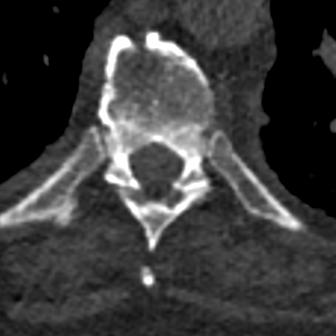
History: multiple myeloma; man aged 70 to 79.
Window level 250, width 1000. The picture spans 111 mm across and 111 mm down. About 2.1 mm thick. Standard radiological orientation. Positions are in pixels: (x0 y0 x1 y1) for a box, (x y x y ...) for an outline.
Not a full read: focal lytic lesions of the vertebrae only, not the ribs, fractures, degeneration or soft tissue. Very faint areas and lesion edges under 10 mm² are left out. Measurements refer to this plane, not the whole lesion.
Axial CT of the spine, zoomed in, conventional reconstruction; low-dose technique without contrast.
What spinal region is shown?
The slice lies in the thoracic spine.
Levels in the slice: T8 and T9.
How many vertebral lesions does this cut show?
One focal osteolytic lesion.
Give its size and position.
Focal osteolytic lesion, 1.7 x 1.2 cm, outline (140 47 148 51 160 63 163 71 156 78 152 77 146 88 141 87 138 79 133 77 127 79 125 84 128 93 127 96 123 96 115 85 117 69 124 59 131 58).